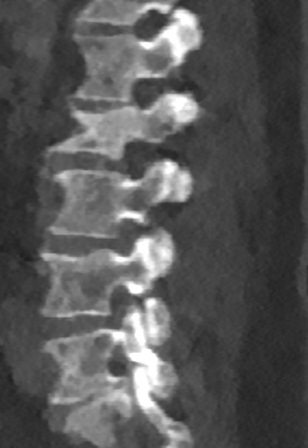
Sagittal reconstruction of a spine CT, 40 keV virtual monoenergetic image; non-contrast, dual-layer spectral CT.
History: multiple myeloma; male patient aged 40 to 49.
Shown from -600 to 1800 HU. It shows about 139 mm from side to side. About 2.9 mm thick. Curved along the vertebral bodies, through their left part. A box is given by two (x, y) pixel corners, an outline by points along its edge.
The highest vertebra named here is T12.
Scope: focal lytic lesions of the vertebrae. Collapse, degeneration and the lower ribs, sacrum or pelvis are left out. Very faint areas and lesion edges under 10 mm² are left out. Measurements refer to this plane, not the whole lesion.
Vertebrae in view: T12 to L5.
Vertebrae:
T12: (77, 0)-(199, 47)
L1: (74, 24)-(186, 101)
L2: (56, 93)-(193, 200)
L3: (48, 160)-(177, 273)
L4: (41, 236)-(169, 344)
L5: (44, 308)-(175, 403)
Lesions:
0.5 x 0.3 cm focal lytic lesion, at (103, 77)-(112, 84). 1.5 x 1.2 cm focal lytic lesion, at (83, 179)-(111, 209). Focal lytic lesion, 1.7 x 1.3 cm, seen as 4 separate areas, of which the first was measured, (77, 267)-(114, 297), (57, 267)-(71, 288), (70, 299)-(95, 309) and (121, 268)-(138, 271). Focal lytic lesion, 0.6 x 0.5 cm, at (59, 344)-(69, 355). Focal lytic lesion, 0.6 x 0.5 cm, at (94, 337)-(105, 348).
Summary: five focal lytic lesions. The largest measures 1.7 x 1.3 cm.